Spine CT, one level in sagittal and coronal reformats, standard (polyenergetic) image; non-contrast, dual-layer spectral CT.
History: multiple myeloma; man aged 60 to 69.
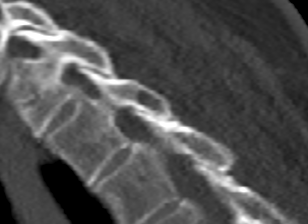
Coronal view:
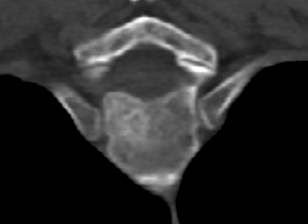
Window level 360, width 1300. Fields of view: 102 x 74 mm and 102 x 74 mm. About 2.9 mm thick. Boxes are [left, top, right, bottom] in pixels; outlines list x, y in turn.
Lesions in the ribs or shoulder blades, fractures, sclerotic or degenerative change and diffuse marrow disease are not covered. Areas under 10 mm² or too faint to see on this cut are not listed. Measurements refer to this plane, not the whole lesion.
Cervical and thoracic spine.
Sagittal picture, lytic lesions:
- Focal lytic lesion, 1.8 x 1.4 cm, outline [84, 101, 94, 110, 90, 117, 90, 124, 76, 136, 96, 150, 88, 155, 79, 151, 82, 146, 81, 142, 57, 142, 55, 140, 56, 134, 65, 132, 68, 127, 76, 123, 82, 112].
- Focal lytic lesion, 0.4 x 0.4 cm, at [138, 92, 149, 103].
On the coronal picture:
- Focal lytic lesion, 1.0 x 0.6 cm, seen as 2 separate areas, of which the first was measured, outline [178, 94, 182, 95, 182, 104, 188, 109, 192, 119, 176, 120, 167, 107, 169, 101, 175, 99] and [180, 133, 191, 147].